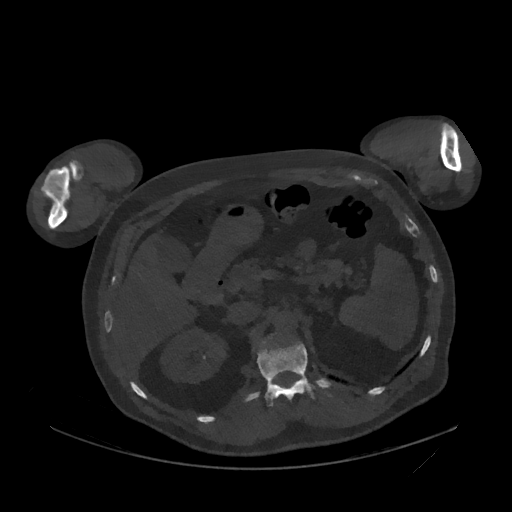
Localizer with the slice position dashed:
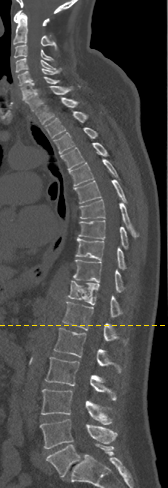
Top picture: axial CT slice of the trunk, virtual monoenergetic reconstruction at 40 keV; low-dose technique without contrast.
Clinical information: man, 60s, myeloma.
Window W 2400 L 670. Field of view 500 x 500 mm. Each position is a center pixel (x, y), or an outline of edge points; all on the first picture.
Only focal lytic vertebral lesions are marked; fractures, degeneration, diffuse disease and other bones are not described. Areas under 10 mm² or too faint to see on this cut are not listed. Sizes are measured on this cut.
This is T12.
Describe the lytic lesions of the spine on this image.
No lytic lesion is recorded on this cut.